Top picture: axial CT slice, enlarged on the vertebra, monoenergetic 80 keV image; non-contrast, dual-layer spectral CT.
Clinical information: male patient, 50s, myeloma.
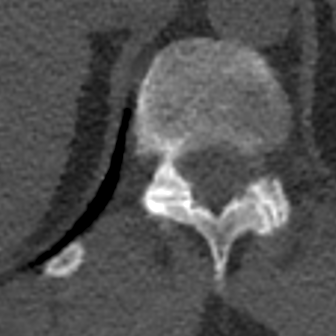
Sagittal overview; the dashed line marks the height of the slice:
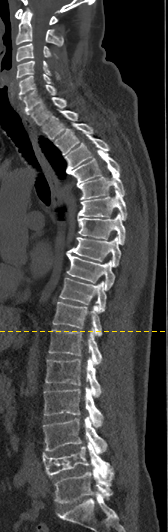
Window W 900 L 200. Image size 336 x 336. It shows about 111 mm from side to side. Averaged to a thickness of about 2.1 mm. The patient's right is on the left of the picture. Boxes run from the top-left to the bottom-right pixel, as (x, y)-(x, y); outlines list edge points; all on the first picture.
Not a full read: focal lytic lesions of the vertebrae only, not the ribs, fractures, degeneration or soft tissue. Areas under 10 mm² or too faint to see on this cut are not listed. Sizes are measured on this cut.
The slice cuts parts of T11 and T12.
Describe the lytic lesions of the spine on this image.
No lytic lesion was outlined on this cut.